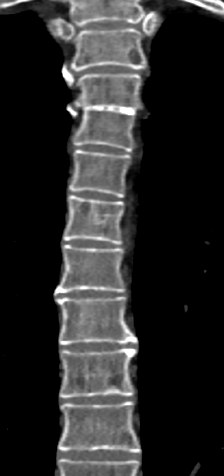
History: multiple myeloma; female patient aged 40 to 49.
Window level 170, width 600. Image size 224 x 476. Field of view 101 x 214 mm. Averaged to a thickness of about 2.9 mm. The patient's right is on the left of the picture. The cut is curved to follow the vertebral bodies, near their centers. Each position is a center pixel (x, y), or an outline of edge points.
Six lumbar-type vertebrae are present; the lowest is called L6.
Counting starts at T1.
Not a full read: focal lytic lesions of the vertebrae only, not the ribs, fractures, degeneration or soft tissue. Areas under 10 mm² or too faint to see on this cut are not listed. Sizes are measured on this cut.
Coronal reconstruction of a spine CT, 80 keV virtual monoenergetic image; non-contrast, dual-layer spectral CT.
The image shows T1 to T11.
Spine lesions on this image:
7 mm focal osteolytic lesion, at center (134, 56). Focal osteolytic lesion, 5 mm, at center (129, 88). 4 mm focal osteolytic lesion, at center (83, 168). 9 mm focal osteolytic lesion, at center (116, 177). 5 mm focal osteolytic lesion, at center (85, 206). Focal osteolytic lesion, 9 mm, at center (76, 378). Focal osteolytic lesion, 6 mm, at center (92, 365). Focal osteolytic lesion, 11 mm, at center (114, 375).
Summary: eight focal osteolytic lesions. The largest measures 11 mm.